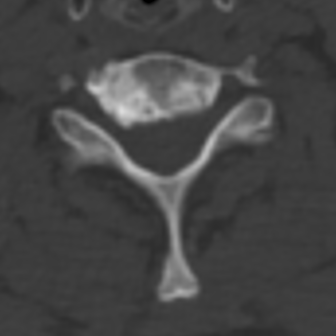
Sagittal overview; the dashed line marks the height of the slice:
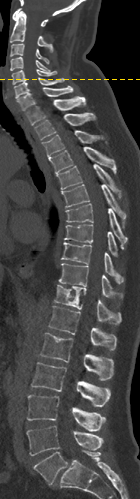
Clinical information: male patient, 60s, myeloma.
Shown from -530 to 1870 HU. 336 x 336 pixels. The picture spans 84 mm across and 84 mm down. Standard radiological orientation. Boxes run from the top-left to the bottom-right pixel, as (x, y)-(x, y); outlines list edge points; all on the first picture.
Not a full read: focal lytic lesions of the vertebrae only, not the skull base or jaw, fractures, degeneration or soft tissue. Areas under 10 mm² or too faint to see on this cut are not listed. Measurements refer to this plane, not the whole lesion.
Top picture: axial CT of the spine, zoomed in, conventional image; non-contrast, dual-layer spectral CT.
The slice cuts parts of C5 and C6.
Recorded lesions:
No lytic lesion is recorded on this cut.